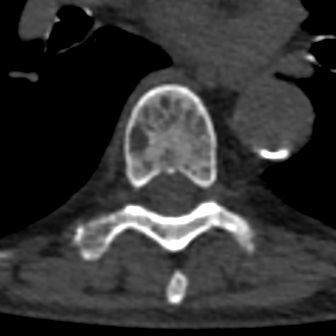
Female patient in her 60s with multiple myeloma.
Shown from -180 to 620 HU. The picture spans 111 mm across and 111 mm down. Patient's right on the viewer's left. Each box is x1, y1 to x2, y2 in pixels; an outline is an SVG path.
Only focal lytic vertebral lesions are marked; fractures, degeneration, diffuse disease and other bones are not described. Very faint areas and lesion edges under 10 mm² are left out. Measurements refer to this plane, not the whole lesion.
Transverse CT image centered on the spine, standard (polyenergetic) image; unenhanced low-dose dual-energy scan.
Thoracic spine.
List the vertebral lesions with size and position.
Focal lytic lesion, 0.8 x 0.6 cm, outline M136 127L148 138L147 145L141 151H133L129 145V136Z. Focal lytic lesion, 0.4 x 0.3 cm, at x1=160 y1=97 x2=169 y2=109.
In all, two focal lytic lesions on this image. Largest: 0.8 x 0.6 cm.